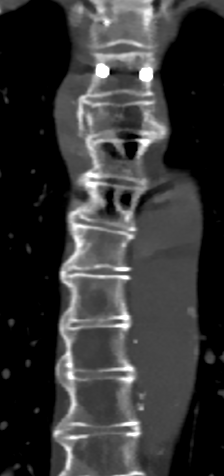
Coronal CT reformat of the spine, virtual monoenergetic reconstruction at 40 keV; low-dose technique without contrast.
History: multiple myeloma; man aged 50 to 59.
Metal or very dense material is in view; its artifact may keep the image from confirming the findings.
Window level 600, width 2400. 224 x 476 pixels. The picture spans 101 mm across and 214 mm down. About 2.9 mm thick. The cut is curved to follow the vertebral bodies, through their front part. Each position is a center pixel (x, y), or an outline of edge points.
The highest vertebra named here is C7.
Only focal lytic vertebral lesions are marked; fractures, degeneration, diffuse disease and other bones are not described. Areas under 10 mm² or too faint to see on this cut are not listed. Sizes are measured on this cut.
Levels shown: C7 to T10.
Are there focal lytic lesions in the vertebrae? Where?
- 7 x 4 mm focal osteolytic lesion, at center (103, 38).
- 12 x 10 mm focal osteolytic lesion, at center (130, 117).
- 16 x 12 mm focal osteolytic lesion, at center (92, 297).
- 21 x 19 mm focal osteolytic lesion, outline (93, 328) (108, 328) (112, 332) (108, 344) (115, 359) (110, 366) (95, 369) (83, 366) (72, 349) (79, 338) (79, 332).
- 22 x 19 mm focal osteolytic lesion, outline (94, 380) (111, 380) (118, 386) (115, 389) (115, 413) (117, 416) (110, 423) (101, 424) (97, 422) (94, 416) (88, 413) (77, 399) (77, 388) (83, 384) (90, 385).
- 18 x 13 mm focal osteolytic lesion, outline (92, 438) (99, 438) (102, 440) (102, 451) (106, 455) (110, 452) (113, 454) (108, 460) (108, 465) (106, 465) (107, 457) (105, 455) (102, 457) (100, 461) (104, 466) (103, 469) (97, 466) (89, 466) (84, 459) (79, 459) (73, 451) (77, 443) (81, 443) (82, 446) (85, 447).